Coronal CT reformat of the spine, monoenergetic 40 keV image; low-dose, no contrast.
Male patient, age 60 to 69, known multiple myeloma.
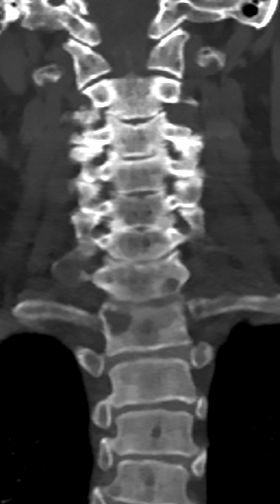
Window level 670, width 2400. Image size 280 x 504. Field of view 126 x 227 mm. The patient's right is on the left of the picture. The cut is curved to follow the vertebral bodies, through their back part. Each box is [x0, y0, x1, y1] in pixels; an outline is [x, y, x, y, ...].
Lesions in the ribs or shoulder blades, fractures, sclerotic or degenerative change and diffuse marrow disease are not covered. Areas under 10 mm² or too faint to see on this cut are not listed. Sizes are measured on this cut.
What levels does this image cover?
Levels shown: C1 to T4.
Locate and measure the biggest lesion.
Focal osteolytic lesion, 1.3 x 1.0 cm, at [104, 311, 131, 332].
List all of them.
- Focal osteolytic lesion, 0.4 x 0.3 cm, at [143, 239, 149, 246].
- Focal osteolytic lesion, 0.8 x 0.6 cm, at [163, 278, 177, 290].
- Focal osteolytic lesion, 1.3 x 1.0 cm, at [104, 311, 131, 332].
- Focal osteolytic lesion, 0.8 x 0.4 cm, at [145, 469, 153, 484].